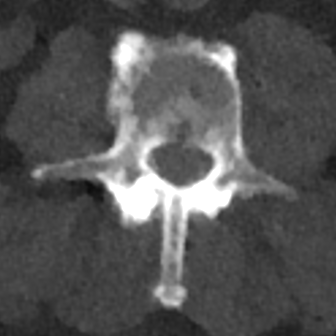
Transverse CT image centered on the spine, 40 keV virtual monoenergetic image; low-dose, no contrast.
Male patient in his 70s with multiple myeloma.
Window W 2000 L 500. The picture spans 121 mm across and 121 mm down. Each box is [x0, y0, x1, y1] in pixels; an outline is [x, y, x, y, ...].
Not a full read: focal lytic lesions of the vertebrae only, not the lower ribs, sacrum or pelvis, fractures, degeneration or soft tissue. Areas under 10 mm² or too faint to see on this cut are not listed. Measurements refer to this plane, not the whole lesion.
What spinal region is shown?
Region: lumbar spine.
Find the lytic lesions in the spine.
No lytic lesion was outlined on this cut.